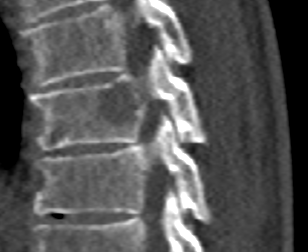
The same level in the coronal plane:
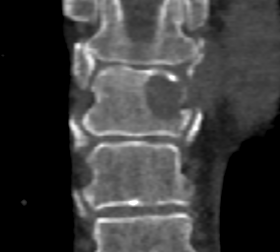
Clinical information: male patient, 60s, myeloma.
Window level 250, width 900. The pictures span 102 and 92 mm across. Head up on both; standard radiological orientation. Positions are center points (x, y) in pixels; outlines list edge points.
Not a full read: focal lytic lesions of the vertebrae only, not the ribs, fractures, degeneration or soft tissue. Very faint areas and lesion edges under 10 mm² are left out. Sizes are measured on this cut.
Sagittal and coronal CT close-ups of one vertebra, conventional reconstruction; unenhanced low-dose dual-energy scan.
Region: thoracic spine.
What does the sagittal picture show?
- 7 mm lytic lesion, at center (76, 46).
- 9 mm lytic lesion, at center (56, 135).
- 15 mm lytic lesion, at center (117, 104); mean about 60 HU.
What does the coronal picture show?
16 mm lytic lesion, at center (164, 97); mean about 70 HU.
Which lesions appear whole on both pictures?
The lesion at center (117, 104) (sagittal) is the one at center (164, 97) (coronal): 12 mm front to back, 12 mm side to side, 14 mm tall.